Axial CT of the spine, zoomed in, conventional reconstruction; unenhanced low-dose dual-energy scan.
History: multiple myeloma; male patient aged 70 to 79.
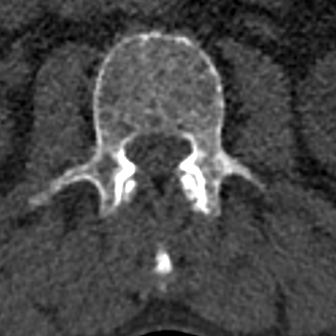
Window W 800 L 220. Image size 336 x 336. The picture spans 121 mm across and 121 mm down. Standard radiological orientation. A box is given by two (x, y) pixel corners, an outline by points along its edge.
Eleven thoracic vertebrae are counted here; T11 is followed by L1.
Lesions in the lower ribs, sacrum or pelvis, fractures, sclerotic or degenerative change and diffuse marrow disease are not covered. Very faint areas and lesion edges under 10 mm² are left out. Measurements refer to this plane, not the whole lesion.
Lumbar spine.
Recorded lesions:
No lytic lesion was outlined on this cut.